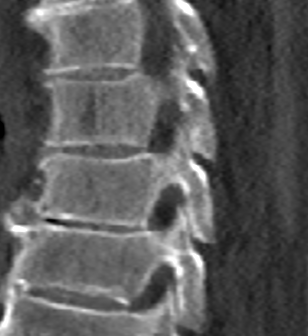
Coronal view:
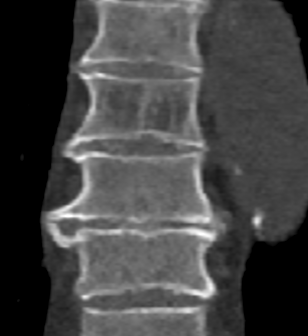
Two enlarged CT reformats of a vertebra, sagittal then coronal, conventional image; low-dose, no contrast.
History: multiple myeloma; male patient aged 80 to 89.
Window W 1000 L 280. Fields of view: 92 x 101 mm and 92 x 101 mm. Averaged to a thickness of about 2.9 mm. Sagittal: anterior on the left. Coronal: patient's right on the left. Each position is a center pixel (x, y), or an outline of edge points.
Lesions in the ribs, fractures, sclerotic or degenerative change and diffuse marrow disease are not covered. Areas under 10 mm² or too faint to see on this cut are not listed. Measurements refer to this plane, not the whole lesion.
The pictures show the thoracic spine.
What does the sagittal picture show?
11 mm osteolytic lesion, at center (87, 107).
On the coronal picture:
Osteolytic lesion, 10 mm, at center (122, 97); mean about 60 HU. Osteolytic lesion, 13 mm, at center (169, 110); mean about 70 HU.
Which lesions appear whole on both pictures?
The lesion at center (87, 107) (sagittal) is the one at center (169, 110) (coronal): 4 mm front to back, 10 mm side to side, 12 mm tall.